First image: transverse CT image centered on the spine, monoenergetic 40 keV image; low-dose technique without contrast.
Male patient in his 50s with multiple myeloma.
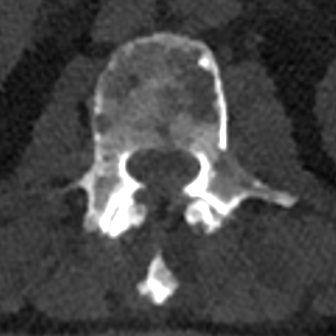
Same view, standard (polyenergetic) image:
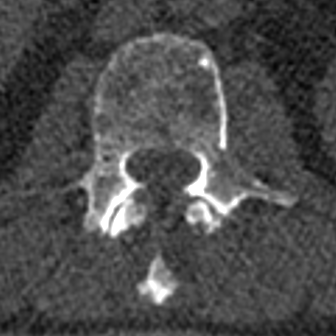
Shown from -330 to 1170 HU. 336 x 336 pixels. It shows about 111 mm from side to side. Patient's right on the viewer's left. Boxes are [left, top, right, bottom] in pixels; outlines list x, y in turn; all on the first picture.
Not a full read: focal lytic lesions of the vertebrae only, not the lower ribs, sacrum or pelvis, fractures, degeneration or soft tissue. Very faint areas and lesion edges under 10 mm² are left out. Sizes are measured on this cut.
The slice lies in the lumbar spine.
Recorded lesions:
- Focal lytic lesion, 7 mm, at [95, 113, 113, 133].
- Focal lytic lesion, 11 mm, at [111, 73, 138, 98].
- Focal lytic lesion, 10 mm, at [156, 119, 172, 145].
- Focal lytic lesion, 20 mm, at [190, 66, 217, 123].
- Focal lytic lesion, 8 mm, at [215, 152, 236, 170].